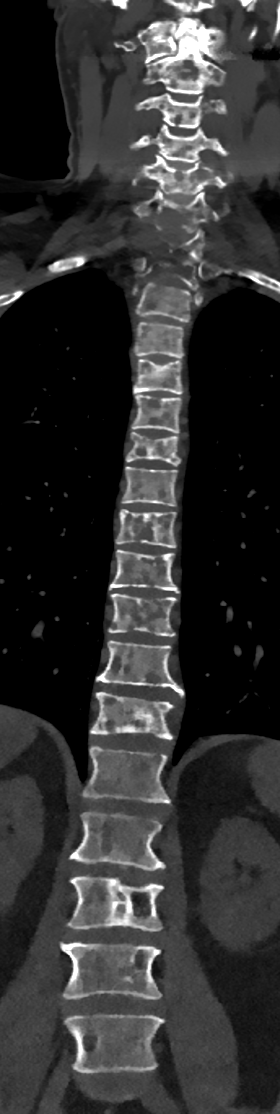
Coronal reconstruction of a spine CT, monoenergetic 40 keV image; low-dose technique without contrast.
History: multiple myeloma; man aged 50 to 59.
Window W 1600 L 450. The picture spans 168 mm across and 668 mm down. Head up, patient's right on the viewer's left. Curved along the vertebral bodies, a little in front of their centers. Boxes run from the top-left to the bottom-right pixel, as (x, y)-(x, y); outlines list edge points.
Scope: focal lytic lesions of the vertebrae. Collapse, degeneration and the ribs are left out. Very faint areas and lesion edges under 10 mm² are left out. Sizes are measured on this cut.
The image shows C1 to L5.
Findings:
Lytic lesion, 0.4 x 0.4 cm, at (151, 72)-(157, 78).
Lytic lesion, 1.4 x 1.2 cm, at (175, 60)-(198, 80).
Lytic lesion, 0.6 x 0.4 cm, at (174, 115)-(181, 123).
Lytic lesion, 0.8 x 0.4 cm, at (161, 135)-(171, 144).
Lytic lesion, 0.6 x 0.5 cm, at (175, 171)-(183, 180).
Lytic lesion, 1.5 x 0.8 cm, at (190, 169)-(207, 189).
Lytic lesion, 7.1 x 4.4 cm, seen as 4 separate areas, of which the first was measured, outline (197, 202) (201, 202) (199, 213) (203, 216) (191, 219) (198, 225) (181, 226) (186, 233) (195, 235) (180, 244) (168, 245) (170, 253) (176, 248) (191, 249) (188, 258) (177, 261) (192, 267) (191, 278) (179, 273) (146, 277) (141, 295) (135, 300) (138, 286) (135, 283) (126, 285) (132, 281) (125, 277) (135, 270) (134, 277) (142, 278) (153, 270) (154, 264) (146, 268) (146, 258) (139, 256) (134, 264) (115, 265) (114, 252) (128, 245) (128, 237) (149, 224) (149, 218) (163, 208) (197, 211) (193, 207), (156, 278)-(190, 289), (146, 303)-(155, 309) and (190, 302)-(196, 310).
Lytic lesion, 0.7 x 0.4 cm, at (142, 326)-(149, 335).
Lytic lesion, 1.2 x 0.8 cm, seen as 2 separate areas, of which the first was measured, (162, 372)-(177, 386) and (142, 363)-(150, 369).
Lytic lesion, 1.0 x 0.6 cm, at (145, 398)-(158, 407).
Lytic lesion, 0.7 x 0.3 cm, at (148, 418)-(159, 423).
Lytic lesion, 0.6 x 0.4 cm, at (162, 412)-(170, 418).
Lytic lesion, 0.7 x 0.5 cm, at (135, 448)-(145, 455).
Lytic lesion, 0.6 x 0.3 cm, at (158, 444)-(162, 452).
Lytic lesion, 0.8 x 0.4 cm, at (132, 482)-(141, 491).
Lytic lesion, 0.6 x 0.4 cm, at (158, 490)-(165, 497).
Lytic lesion, 2.2 x 1.4 cm, outline (127, 514) (133, 517) (140, 516) (142, 521) (142, 523) (138, 524) (140, 528) (145, 527) (148, 521) (152, 523) (150, 527) (152, 530) (152, 540) (135, 538) (137, 534) (132, 529) (132, 522) (125, 522).
Lytic lesion, 1.0 x 0.8 cm, at (158, 513)-(171, 527).
Lytic lesion, 2.3 x 1.4 cm, seen as 2 separate areas, of which the first was measured, outline (129, 559) (132, 559) (134, 564) (131, 567) (132, 571) (129, 574) (129, 576) (136, 579) (142, 578) (143, 576) (140, 573) (142, 570) (145, 570) (146, 572) (148, 572) (149, 579) (153, 583) (153, 586) (149, 585) (146, 582) (133, 581) (130, 583) (125, 583) (129, 580) (122, 575) (124, 573) (124, 563) (126, 563) and (142, 558)-(165, 576).
Lytic lesion, 2.5 x 1.8 cm, seen as 2 separate areas, of which the first was measured, outline (131, 600) (134, 600) (136, 604) (140, 607) (143, 603) (147, 603) (151, 612) (155, 612) (158, 609) (158, 606) (153, 602) (154, 601) (169, 601) (170, 603) (161, 603) (161, 608) (162, 611) (165, 613) (165, 616) (156, 617) (150, 620) (149, 622) (151, 629) (148, 629) (147, 626) (138, 626) (137, 622) (131, 616) (132, 613) (130, 610) (134, 604) and (120, 607)-(126, 614).
Lytic lesion, 1.1 x 0.6 cm, at (111, 656)-(121, 673).
Lytic lesion, 1.0 x 0.6 cm, seen as 2 separate areas, of which the first was measured, (146, 673)-(160, 683) and (124, 666)-(129, 675).
Lytic lesion, 0.7 x 0.5 cm, at (104, 721)-(114, 729).
Lytic lesion, 0.6 x 0.5 cm, at (105, 698)-(115, 705).
Lytic lesion, 0.8 x 0.4 cm, at (131, 720)-(144, 726).
Lytic lesion, 1.2 x 0.6 cm, seen as 2 separate areas, of which the first was measured, (102, 822)-(112, 840) and (103, 843)-(111, 854).
Lytic lesion, 1.7 x 1.1 cm, seen as 2 separate areas, of which the first was measured, (132, 892)-(150, 917) and (116, 905)-(124, 917).
Lytic lesion, 1.2 x 0.6 cm, at (135, 950)-(145, 968).
Lytic lesion, 1.3 x 0.9 cm, at (83, 1030)-(97, 1051).